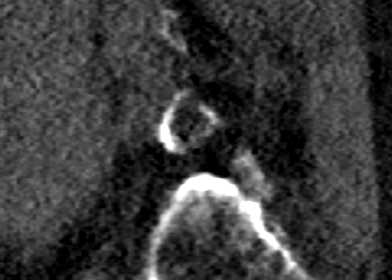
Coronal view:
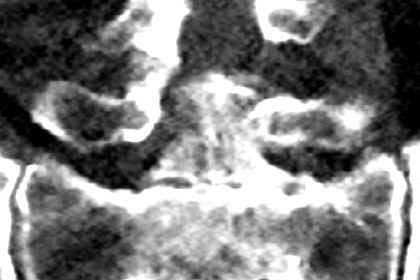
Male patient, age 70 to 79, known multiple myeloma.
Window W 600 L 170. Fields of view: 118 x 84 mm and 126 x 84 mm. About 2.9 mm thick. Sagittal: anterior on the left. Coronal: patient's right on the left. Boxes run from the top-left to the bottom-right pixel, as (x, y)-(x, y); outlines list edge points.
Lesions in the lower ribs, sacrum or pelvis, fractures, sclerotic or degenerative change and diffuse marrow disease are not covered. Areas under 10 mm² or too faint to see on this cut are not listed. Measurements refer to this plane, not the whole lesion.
Sagittal and coronal CT close-ups of one vertebra, conventional image; non-contrast, dual-layer spectral CT.
Lumbar spine.
The pictures are centered on L5. Neighbors in view: L4.
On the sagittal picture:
- Focal lytic lesion, 10 x 7 mm, outline (182, 108) (201, 115) (200, 120) (192, 125) (187, 139) (183, 139) (173, 128) (176, 113).
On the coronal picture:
- Focal lytic lesion, 13 x 9 mm, outline (79, 106) (92, 107) (101, 117) (101, 137) (86, 138) (78, 129) (66, 125) (64, 119).
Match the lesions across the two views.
Sagittal (173, 108)-(201, 139) matches coronal (64, 106)-(103, 138); AP 8 mm, transverse 12 mm, craniocaudal 10 mm.